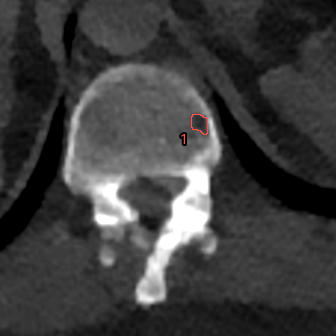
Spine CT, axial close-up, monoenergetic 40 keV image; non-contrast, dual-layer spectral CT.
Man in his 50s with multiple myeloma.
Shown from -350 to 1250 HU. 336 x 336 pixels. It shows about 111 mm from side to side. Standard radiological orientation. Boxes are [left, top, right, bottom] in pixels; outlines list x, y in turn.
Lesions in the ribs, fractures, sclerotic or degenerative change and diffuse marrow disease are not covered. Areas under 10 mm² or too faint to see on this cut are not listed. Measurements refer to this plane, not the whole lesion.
Region: thoracic spine.
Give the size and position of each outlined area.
1. Osteolytic lesion, 7 by 5 mm, at [192, 115, 206, 133].